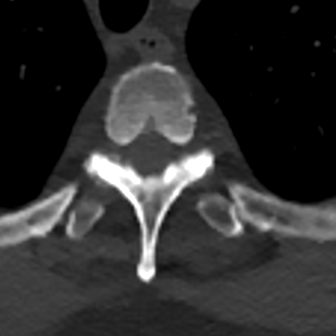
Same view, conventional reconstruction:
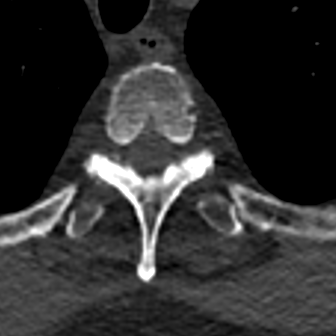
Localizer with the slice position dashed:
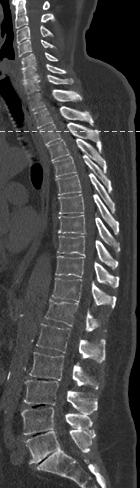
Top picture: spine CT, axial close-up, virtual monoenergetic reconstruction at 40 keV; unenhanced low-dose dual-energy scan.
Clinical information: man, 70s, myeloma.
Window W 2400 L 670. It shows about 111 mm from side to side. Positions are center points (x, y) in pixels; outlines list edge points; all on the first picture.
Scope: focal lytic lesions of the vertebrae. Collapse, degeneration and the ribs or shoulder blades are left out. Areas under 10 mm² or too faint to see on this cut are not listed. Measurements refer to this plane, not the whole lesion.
The slice cuts parts of T3 and T4.
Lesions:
No lytic lesion is recorded on this cut.